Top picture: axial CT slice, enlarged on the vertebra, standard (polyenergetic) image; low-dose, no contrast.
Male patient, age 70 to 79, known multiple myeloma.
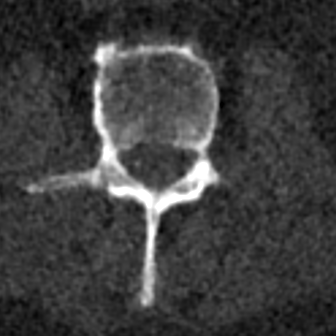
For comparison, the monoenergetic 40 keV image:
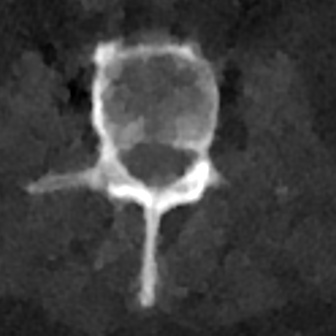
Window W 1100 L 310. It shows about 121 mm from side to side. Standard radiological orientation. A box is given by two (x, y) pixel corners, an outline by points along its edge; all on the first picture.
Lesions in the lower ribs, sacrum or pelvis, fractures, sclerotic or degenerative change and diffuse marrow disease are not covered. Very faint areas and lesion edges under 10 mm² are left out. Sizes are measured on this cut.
Lumbar spine.
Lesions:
No lytic lesion is recorded on this cut.